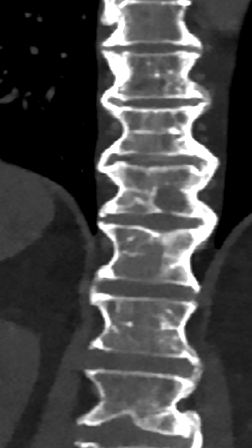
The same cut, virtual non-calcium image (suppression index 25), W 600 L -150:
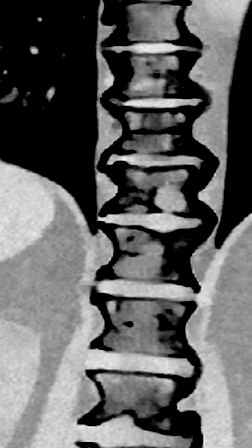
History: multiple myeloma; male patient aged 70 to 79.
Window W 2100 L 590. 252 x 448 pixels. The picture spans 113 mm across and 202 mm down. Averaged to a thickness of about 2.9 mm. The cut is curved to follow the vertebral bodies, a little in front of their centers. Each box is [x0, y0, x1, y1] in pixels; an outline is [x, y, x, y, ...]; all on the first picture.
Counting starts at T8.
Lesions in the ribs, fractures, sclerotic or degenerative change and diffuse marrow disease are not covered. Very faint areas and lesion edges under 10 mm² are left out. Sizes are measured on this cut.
Top picture: coronal CT reformat of the spine, monoenergetic 40 keV image; non-contrast, dual-layer spectral CT.
Vertebrae in view: T8 to L2.
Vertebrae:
T8: [103, 0, 200, 46]; T9: [101, 51, 206, 102]; T10: [101, 103, 217, 162]; T11: [99, 161, 217, 222]; T12: [96, 223, 214, 290]; L1: [90, 291, 197, 364]; L2: [77, 369, 199, 437]
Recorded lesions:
| Label | Size on this cut | Position |
|---|---|---|
| osteolytic lesion | 8 mm | [133, 76, 147, 89] |
| osteolytic lesion | 16 mm | [155, 185, 186, 210] |